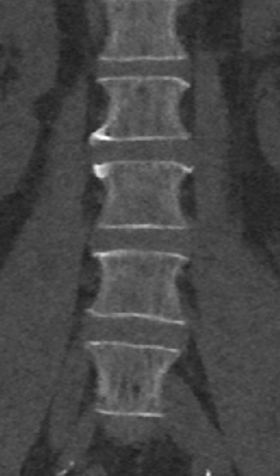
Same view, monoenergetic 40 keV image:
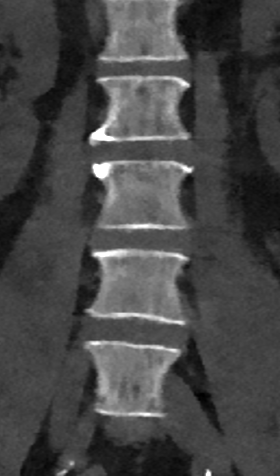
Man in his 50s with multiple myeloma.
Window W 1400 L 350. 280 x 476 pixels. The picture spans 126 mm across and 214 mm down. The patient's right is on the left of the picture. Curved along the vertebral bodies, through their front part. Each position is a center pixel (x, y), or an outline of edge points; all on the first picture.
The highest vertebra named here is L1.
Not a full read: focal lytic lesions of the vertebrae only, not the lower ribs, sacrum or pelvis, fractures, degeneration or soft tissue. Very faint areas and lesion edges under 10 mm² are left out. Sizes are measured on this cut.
Top picture: coronal CT reformat of the spine, standard (polyenergetic) image; low-dose technique without contrast.
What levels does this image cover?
Vertebrae in view: L1 to L5.
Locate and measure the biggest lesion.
Focal lytic lesion, 0.9 x 0.4 cm, seen as 2 separate areas, of which the first was measured, center (124, 386) and center (135, 391).
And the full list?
- Focal lytic lesion, 0.4 x 0.3 cm, at center (141, 90).
- Focal lytic lesion, 0.9 x 0.4 cm, seen as 2 separate areas, of which the first was measured, center (124, 386) and center (135, 391).